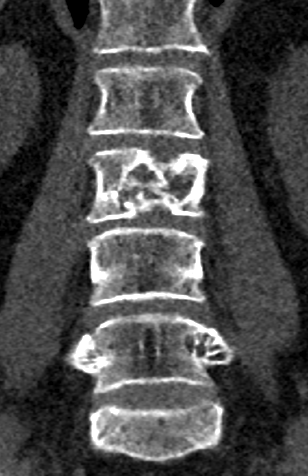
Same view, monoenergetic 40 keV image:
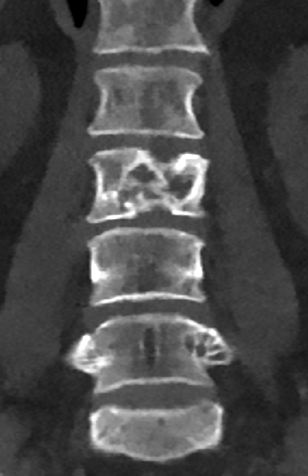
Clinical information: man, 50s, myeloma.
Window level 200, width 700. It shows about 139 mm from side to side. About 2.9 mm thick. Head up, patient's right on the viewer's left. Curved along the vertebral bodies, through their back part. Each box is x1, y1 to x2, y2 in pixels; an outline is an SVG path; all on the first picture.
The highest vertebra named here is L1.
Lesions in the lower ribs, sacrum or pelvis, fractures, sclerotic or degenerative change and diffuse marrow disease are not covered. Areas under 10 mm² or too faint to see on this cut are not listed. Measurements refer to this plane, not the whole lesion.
Top picture: coronal reconstruction of a spine CT, conventional reconstruction; low-dose, no contrast.
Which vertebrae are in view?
Levels shown: L1 to L5.
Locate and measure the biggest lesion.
Osteolytic lesion, 1.7 x 0.5 cm, at x1=144 y1=329 x2=154 y2=367.
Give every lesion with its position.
- Osteolytic lesion, 1.2 x 0.9 cm, seen as 3 separate areas, of which the first was measured, x1=166 y1=175 x2=191 y2=197, x1=129 y1=165 x2=154 y2=182 and x1=119 y1=187 x2=136 y2=202.
- Osteolytic lesion, 0.7 x 0.4 cm, at x1=144 y1=189 x2=157 y2=198.
- Osteolytic lesion, 1.4 x 1.2 cm, at x1=137 y1=263 x2=167 y2=291.
- Osteolytic lesion, 1.7 x 0.5 cm, at x1=144 y1=329 x2=154 y2=367.
- Osteolytic lesion, 0.4 x 0.3 cm, at x1=198 y1=346 x2=204 y2=355.